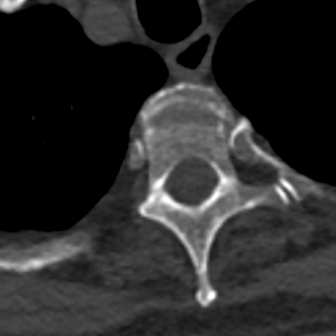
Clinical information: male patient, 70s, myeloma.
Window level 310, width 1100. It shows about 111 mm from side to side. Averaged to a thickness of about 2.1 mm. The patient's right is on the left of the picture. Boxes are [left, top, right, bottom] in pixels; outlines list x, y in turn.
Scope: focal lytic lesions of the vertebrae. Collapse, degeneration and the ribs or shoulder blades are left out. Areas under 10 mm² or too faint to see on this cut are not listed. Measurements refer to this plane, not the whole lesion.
Spine CT, axial close-up, standard (polyenergetic) image; low-dose, no contrast.
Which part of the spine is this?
Thoracic spine.
The vertebra's cross-section is at [138, 124, 287, 305].
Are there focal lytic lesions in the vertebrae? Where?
No focal lytic lesion is marked on this image.